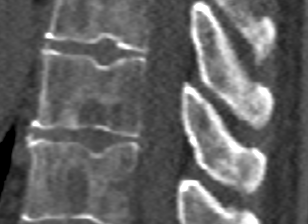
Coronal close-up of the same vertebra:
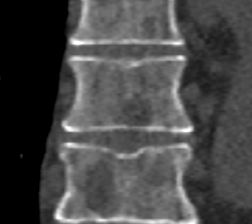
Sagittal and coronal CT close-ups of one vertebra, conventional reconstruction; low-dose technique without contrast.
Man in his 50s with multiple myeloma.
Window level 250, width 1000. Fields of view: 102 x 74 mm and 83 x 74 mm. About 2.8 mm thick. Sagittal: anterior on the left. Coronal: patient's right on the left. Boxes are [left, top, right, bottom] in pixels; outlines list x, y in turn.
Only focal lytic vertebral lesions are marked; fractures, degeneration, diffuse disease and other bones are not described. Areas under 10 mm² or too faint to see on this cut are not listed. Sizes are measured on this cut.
The pictures show the thoracic spine.
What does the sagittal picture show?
Osteolytic lesion, 7 mm, at [51, 98, 60, 119]. Osteolytic lesion, 25 mm, at [79, 77, 142, 130]. 15 mm osteolytic lesion, at [59, 168, 86, 212].
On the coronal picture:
10 mm osteolytic lesion, outline [163, 13, 167, 18, 167, 29, 170, 35, 163, 37, 161, 21, 157, 19, 153, 23, 153, 37, 150, 38, 143, 22, 148, 17, 158, 19]. 13 mm osteolytic lesion, at [115, 94, 153, 128]. Osteolytic lesion, 21 mm, at [79, 152, 114, 215]. Osteolytic lesion, 10 mm, seen as 2 separate areas, of which the first was measured, outline [158, 160, 162, 163, 162, 174, 171, 177, 174, 183, 171, 181, 159, 185, 146, 183, 144, 177, 149, 173, 154, 173] and [132, 154, 145, 172]. Osteolytic lesion, 8 mm, at [135, 202, 153, 218].
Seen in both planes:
The lesion at [79, 77, 142, 130] (sagittal) is the one at [115, 94, 153, 128] (coronal): 21 mm front to back, 13 mm side to side, 18 mm tall.
The lesion at [59, 168, 86, 212] (sagittal) is the one at [79, 152, 114, 215] (coronal): 9 mm front to back, 12 mm side to side, 21 mm tall.